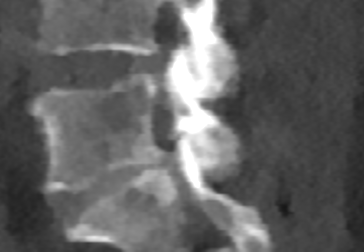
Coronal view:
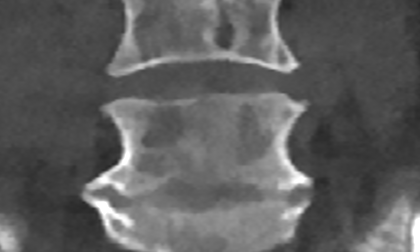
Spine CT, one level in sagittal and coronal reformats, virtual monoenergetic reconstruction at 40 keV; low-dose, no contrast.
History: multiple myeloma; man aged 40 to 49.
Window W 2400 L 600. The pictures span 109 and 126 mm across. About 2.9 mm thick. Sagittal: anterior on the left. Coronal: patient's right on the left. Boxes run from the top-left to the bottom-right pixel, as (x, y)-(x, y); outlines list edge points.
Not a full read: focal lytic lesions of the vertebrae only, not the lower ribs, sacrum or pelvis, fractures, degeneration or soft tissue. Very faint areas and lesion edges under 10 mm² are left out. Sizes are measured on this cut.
Region: lumbar spine.
The pictures are centered on L5. Also in view: L4.
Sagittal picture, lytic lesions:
- 1.2 x 1.0 cm osteolytic lesion, at (96, 92)-(133, 131).
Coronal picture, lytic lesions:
- 1.2 x 0.5 cm osteolytic lesion, at (216, 10)-(234, 48).
- Partly shown osteolytic lesion, at (241, 0)-(267, 38).
- 1.5 x 1.1 cm osteolytic lesion, at (142, 106)-(185, 146).
- 0.7 x 0.4 cm osteolytic lesion, at (242, 104)-(254, 126).
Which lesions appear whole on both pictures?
The lesion at (96, 92)-(133, 131) (sagittal) is the one at (142, 106)-(185, 146) (coronal): 11 mm front to back, 13 mm side to side, 12 mm tall.